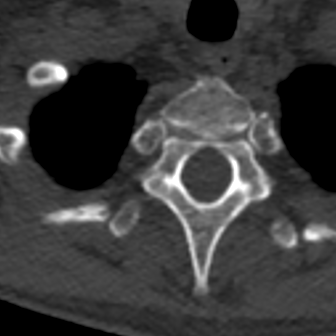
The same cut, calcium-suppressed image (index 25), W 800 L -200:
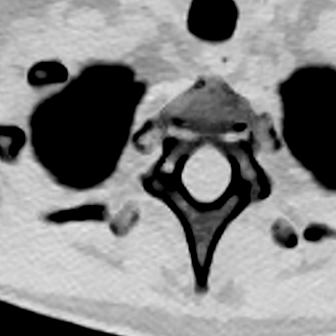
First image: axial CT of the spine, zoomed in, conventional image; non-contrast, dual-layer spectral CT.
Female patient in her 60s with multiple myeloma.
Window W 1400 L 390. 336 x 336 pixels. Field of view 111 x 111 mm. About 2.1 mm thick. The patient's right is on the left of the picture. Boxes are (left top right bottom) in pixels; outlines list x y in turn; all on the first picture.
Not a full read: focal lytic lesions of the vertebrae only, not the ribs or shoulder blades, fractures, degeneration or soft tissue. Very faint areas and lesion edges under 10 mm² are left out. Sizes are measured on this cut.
The slice lies in the thoracic spine.
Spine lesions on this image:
No lytic lesion is recorded on this cut.